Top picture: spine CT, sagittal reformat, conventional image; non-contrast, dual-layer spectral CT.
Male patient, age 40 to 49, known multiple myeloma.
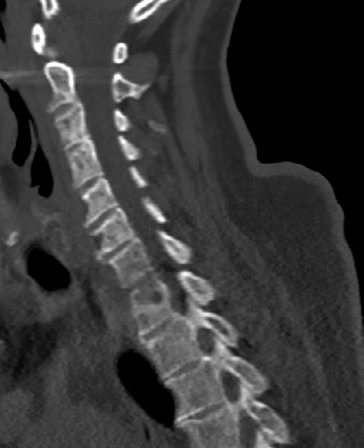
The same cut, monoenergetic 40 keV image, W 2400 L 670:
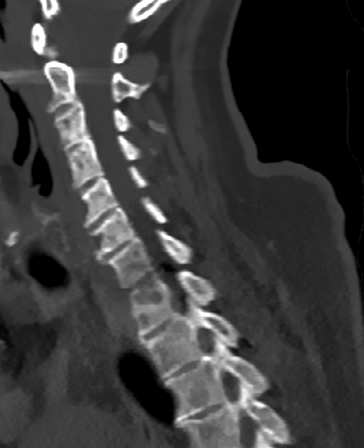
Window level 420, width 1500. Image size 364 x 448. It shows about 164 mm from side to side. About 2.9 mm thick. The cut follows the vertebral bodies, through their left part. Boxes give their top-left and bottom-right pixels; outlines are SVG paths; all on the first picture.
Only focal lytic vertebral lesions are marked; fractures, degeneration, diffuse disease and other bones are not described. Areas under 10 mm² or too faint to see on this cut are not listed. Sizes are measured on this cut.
The image shows C1 to T5.
Recorded lesions:
- 5 by 5 mm focal lytic lesion, at x1=150 y1=292 x2=161 y2=302.
- 9 by 6 mm focal lytic lesion, at x1=200 y1=425 x2=218 y2=439.